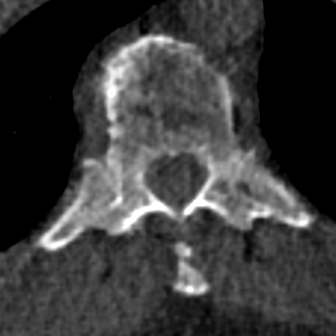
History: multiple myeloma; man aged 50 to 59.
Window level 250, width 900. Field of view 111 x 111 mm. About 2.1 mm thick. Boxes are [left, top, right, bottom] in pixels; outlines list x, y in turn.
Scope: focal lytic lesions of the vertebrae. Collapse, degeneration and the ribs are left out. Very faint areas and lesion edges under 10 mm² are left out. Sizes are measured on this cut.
Transverse CT image centered on the spine, standard (polyenergetic) image; unenhanced low-dose dual-energy scan.
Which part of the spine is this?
Region: thoracic spine.
The slice cuts parts of T10 and T11.
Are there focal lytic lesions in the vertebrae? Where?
12 by 8 mm osteolytic lesion, at [161, 105, 195, 131]; about -10 HU inside.